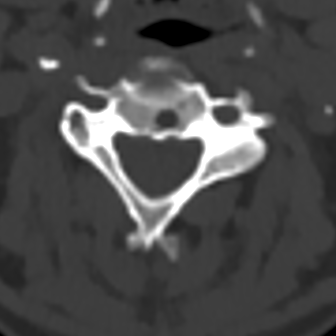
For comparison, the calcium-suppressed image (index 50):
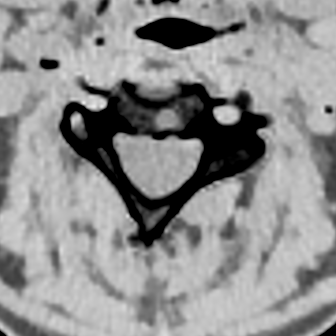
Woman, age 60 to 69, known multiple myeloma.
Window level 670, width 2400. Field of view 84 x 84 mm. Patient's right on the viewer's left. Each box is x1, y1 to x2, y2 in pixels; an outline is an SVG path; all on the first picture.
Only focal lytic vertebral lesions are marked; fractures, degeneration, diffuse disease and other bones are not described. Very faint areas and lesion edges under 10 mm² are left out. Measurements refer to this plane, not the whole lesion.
Top picture: axial CT of the spine, zoomed in, monoenergetic 40 keV image; low-dose, no contrast.
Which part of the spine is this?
Cervical spine.
Vertebra: x1=59 y1=79 x2=271 y2=257.
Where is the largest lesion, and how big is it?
- 6 mm lytic lesion, outline M163 109L170 110L177 117L174 126H157V114Z.